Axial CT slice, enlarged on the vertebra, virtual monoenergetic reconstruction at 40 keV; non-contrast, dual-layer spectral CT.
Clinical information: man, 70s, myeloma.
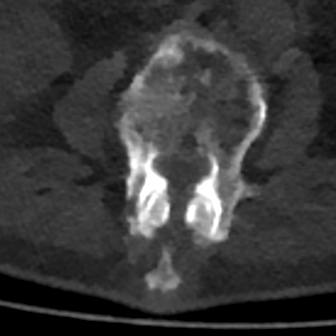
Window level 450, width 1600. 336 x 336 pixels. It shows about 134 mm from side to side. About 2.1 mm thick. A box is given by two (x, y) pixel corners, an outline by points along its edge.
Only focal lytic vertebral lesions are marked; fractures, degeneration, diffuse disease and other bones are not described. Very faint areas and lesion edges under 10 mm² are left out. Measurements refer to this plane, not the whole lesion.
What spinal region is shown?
Lumbar spine.
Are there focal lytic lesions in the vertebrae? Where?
- 30 by 15 mm lytic lesion, in 2 parts (size of the first), outline (239, 81) (247, 82) (244, 87) (244, 97) (252, 112) (247, 118) (249, 125) (242, 130) (242, 140) (227, 153) (219, 145) (214, 135) (218, 118) (216, 111) (220, 107) (216, 101) (236, 98) (238, 96) (236, 84) and outline (185, 42) (188, 42) (193, 49) (202, 49) (208, 54) (220, 52) (230, 65) (231, 70) (217, 81) (211, 74) (211, 69) (207, 67) (192, 75) (207, 88) (205, 98) (198, 97) (193, 89) (183, 92) (187, 77) (172, 74) (173, 68) (184, 60) (182, 45).